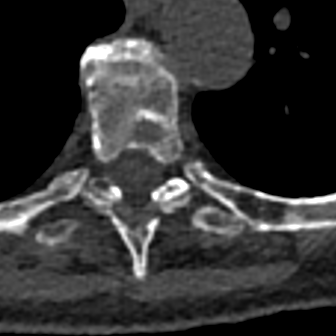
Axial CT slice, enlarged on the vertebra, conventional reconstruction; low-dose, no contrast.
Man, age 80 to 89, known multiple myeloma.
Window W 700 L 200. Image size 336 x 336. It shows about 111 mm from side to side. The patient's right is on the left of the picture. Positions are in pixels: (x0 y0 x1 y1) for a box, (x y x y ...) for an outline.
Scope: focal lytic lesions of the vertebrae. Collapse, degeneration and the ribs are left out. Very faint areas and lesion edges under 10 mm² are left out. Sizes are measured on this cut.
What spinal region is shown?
Region: thoracic spine.
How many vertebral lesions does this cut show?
One lytic lesion.
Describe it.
- Lytic lesion, 10 by 7 mm, at (133 121 162 141).